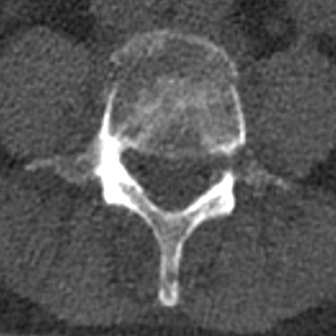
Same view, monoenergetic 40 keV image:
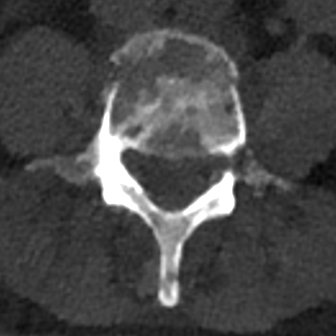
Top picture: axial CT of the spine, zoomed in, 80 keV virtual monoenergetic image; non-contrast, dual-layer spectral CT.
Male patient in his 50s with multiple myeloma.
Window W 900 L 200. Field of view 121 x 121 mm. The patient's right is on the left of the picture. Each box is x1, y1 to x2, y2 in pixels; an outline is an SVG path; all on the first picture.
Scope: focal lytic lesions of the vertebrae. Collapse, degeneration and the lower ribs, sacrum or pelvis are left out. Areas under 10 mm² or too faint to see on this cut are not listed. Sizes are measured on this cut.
Lumbar spine.
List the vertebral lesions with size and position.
| Label | Size on this cut | Position |
|---|---|---|
| focal lytic lesion | 4.6 x 2.3 cm | outline M166 38L202 44L208 62L223 60L226 63V80L221 65L199 82L179 76L175 71L162 74L154 80L157 89L154 101L151 102L149 92L142 88L131 105V112L114 124L112 104L124 81L117 78L120 55L130 57L134 65L145 49L148 56L156 50L159 56L166 49Z |
| focal lytic lesion | 1.9 x 1.3 cm | seen as 2 separate areas, of which the first was measured, outline M182 117L183 126L180 131L183 133L186 130L187 122L188 127L198 133L200 148L195 151L190 146H184L179 152L177 149L174 150L170 143L167 146V155L163 146H160V153L164 158H161L156 152L154 155L153 146L148 144L153 132H159L162 138L166 134V129L172 124L178 125Z and x1=125 y1=126 x2=143 y2=138 |